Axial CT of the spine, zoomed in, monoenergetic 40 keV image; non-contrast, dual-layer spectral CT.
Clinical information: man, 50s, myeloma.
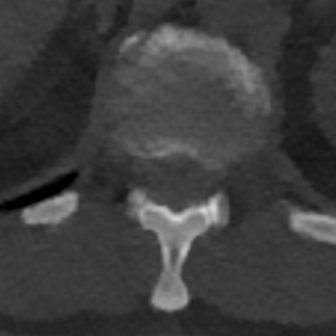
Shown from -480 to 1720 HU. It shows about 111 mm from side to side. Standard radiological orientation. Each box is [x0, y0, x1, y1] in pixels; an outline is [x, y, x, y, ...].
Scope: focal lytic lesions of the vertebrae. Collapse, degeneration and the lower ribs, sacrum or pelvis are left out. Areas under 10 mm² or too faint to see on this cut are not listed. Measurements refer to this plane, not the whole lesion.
Thoracic and lumbar spine.
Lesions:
No focal lytic lesion is marked on this image.